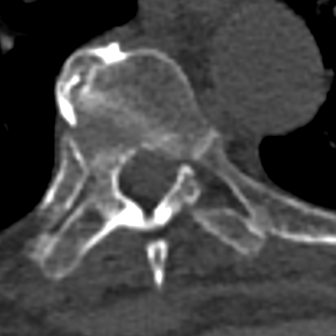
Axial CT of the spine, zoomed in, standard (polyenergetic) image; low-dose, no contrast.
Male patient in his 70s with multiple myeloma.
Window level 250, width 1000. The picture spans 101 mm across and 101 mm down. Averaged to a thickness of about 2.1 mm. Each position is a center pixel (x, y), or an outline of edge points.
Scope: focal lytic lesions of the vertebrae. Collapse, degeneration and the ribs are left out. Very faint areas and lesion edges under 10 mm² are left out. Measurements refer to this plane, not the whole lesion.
The slice lies in the thoracic spine.
Levels in the slice: T6 and T7.
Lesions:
No lytic lesion is recorded on this cut.